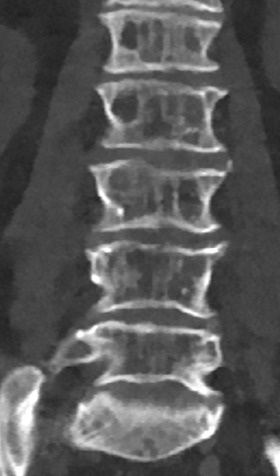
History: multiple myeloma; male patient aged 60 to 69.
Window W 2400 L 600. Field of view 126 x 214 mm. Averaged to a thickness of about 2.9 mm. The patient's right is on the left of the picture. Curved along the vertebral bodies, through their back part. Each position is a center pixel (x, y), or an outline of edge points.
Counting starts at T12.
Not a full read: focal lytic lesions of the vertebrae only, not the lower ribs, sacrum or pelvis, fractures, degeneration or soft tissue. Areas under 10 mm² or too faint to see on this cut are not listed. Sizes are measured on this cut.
Coronal CT reformat of the spine, monoenergetic 40 keV image; low-dose, no contrast.
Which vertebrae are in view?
Vertebrae in view: T12 to L5.
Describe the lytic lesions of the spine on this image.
Osteolytic lesion, 13 x 8 mm, seen as 2 separate areas, of which the first was measured, center (129, 34) and center (143, 29).
Osteolytic lesion, 10 x 6 mm, at center (192, 40).
Osteolytic lesion, 14 x 12 mm, at center (123, 106).
Osteolytic lesion, 20 x 12 mm, seen as 3 separate areas, of which the first was measured, center (157, 118), center (193, 111) and center (190, 138).
Osteolytic lesion, 19 x 10 mm, seen as 3 separate areas, of which the first was measured, center (188, 198), center (167, 197) and center (150, 201).
Osteolytic lesion, 23 x 18 mm, seen as 3 separate areas, of which the first was measured, outline (136, 249) (151, 252) (152, 254) (164, 253) (167, 256) (166, 262) (162, 263) (151, 275) (151, 291) (149, 297) (139, 294) (137, 281) (141, 278) (141, 273) (132, 267) (126, 259) (126, 254), center (185, 280) and center (112, 260).
Osteolytic lesion, 22 x 16 mm, at center (143, 352).
Osteolytic lesion, 11 x 7 mm, at center (182, 345).